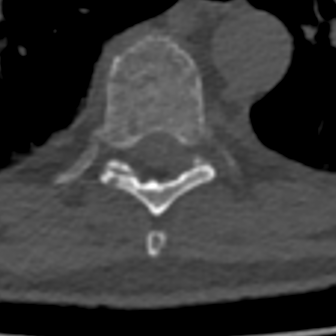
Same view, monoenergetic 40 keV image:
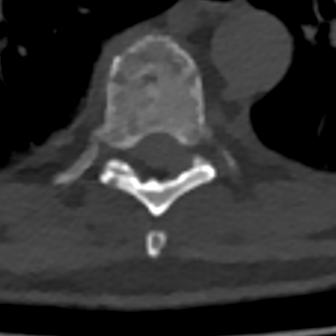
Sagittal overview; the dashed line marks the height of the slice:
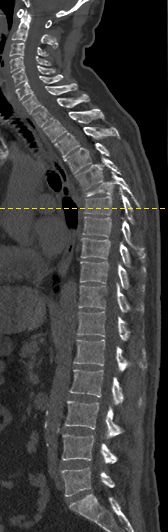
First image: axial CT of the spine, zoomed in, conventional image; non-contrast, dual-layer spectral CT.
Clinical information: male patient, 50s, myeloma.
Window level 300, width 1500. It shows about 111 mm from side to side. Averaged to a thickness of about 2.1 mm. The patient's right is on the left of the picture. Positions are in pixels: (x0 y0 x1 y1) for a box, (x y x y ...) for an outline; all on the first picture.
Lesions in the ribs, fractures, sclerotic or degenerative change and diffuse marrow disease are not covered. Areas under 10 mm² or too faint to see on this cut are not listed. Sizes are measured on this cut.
Levels in the slice: T6 and T7.
Vertebra: (101 35 216 215).
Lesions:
Focal lytic lesion, 0.4 x 0.4 cm, at (113 72 126 84). 0.5 x 0.3 cm focal lytic lesion, at (135 51 150 61). 0.5 x 0.3 cm focal lytic lesion, at (143 74 156 84).
Total: three focal lytic lesions.